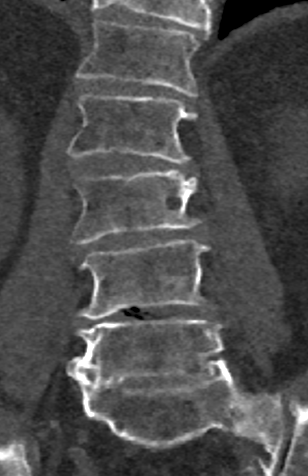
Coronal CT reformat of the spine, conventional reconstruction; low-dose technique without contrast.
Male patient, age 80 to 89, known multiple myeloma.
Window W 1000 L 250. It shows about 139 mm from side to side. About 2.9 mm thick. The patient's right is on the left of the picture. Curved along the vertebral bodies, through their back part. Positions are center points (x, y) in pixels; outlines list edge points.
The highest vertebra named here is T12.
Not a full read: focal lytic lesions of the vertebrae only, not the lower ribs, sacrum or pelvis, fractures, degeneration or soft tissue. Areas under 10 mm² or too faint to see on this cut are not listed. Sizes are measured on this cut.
Vertebrae in view: T12 to L5.
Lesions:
11 mm focal lytic lesion, at center (117, 42). Focal lytic lesion, 12 mm, at center (85, 138). 10 mm focal lytic lesion, at center (93, 200). Focal lytic lesion, 7 mm, at center (173, 201).
In all, four focal lytic lesions on this image.